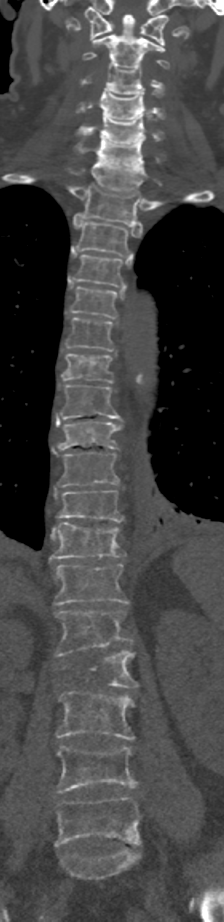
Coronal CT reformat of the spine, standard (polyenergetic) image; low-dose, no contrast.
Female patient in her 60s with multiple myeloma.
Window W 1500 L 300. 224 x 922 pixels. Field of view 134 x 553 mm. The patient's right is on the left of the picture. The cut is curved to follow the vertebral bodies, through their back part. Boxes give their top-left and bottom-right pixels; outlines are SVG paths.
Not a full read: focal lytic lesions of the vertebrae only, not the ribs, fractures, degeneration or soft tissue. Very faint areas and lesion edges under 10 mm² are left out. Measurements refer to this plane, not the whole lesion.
Vertebrae in view: C1 to L5.
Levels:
C1: x1=66 y1=7 x2=188 y2=45; C2: x1=84 y1=14 x2=169 y2=68; C3: x1=80 y1=65 x2=164 y2=93; C4: x1=77 y1=89 x2=164 y2=119; C5: x1=77 y1=114 x2=164 y2=143; C6: x1=76 y1=133 x2=164 y2=165; C7: x1=67 y1=160 x2=161 y2=191; T1: x1=83 y1=185 x2=138 y2=224; T2: x1=77 y1=221 x2=127 y2=255; T3: x1=74 y1=254 x2=123 y2=286; T4: x1=69 y1=287 x2=116 y2=318; T5: x1=65 y1=318 x2=113 y2=350; T6: x1=61 y1=354 x2=113 y2=382; T7: x1=60 y1=385 x2=118 y2=418; T8: x1=59 y1=421 x2=117 y2=448; T9: x1=58 y1=452 x2=119 y2=486; T10: x1=58 y1=490 x2=123 y2=521; T11: x1=50 y1=523 x2=124 y2=558; T12: x1=53 y1=564 x2=127 y2=604; L1: x1=55 y1=611 x2=131 y2=655; L2: x1=92 y1=651 x2=137 y2=688; L3: x1=55 y1=692 x2=134 y2=739; L4: x1=56 y1=747 x2=137 y2=792; L5: x1=55 y1=798 x2=140 y2=845
Lesions:
- 0.6 x 0.5 cm focal osteolytic lesion, at x1=124 y1=76 x2=132 y2=83.
- 1.0 x 0.5 cm focal osteolytic lesion, at x1=104 y1=265 x2=113 y2=280.
- 1.1 x 0.6 cm focal osteolytic lesion, at x1=94 y1=366 x2=109 y2=376.
- 1.0 x 0.8 cm focal osteolytic lesion, at x1=92 y1=393 x2=104 y2=407.
- 0.5 x 0.4 cm focal osteolytic lesion, at x1=107 y1=495 x2=113 y2=503.
- 1.1 x 0.9 cm focal osteolytic lesion, at x1=69 y1=695 x2=84 y2=710.
- 1.0 x 0.6 cm focal osteolytic lesion, at x1=115 y1=759 x2=124 y2=774.
- 1.0 x 0.7 cm focal osteolytic lesion, at x1=64 y1=822 x2=79 y2=833.
- 1.2 x 0.8 cm focal osteolytic lesion, at x1=119 y1=802 x2=132 y2=821.